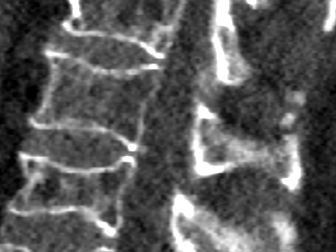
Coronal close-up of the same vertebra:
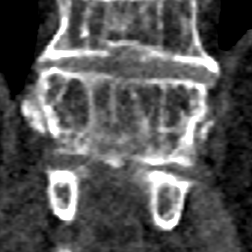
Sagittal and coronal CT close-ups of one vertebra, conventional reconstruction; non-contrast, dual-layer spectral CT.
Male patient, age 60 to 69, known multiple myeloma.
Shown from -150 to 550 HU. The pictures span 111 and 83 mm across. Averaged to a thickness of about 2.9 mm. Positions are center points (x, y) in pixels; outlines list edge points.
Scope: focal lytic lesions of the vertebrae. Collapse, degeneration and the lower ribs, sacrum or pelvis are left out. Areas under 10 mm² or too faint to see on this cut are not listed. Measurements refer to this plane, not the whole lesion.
Thoracic and lumbar spine.
The pictures are centered on T12. Also in view: T10, T11, L1 and L2.
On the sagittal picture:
Focal lytic lesion, partly visible, seen as 2 separate areas, center (140, 13) and center (92, 14). 12 x 5 mm focal lytic lesion, at center (60, 97). 15 x 8 mm focal lytic lesion, at center (136, 89). 12 x 8 mm focal lytic lesion, at center (46, 186). Focal lytic lesion, 10 x 7 mm, at center (111, 182).
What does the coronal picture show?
Partly visible focal lytic lesion, seen as 3 separate areas, center (176, 26), center (76, 23) and center (96, 26). 8 x 4 mm focal lytic lesion, at center (53, 86). Focal lytic lesion, 16 x 11 mm, at center (71, 102). 8 x 5 mm focal lytic lesion, at center (102, 93). 6 x 4 mm focal lytic lesion, at center (125, 97). 14 x 8 mm focal lytic lesion, seen as 2 separate areas, of which the first was measured, center (177, 106) and center (149, 104).
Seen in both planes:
The lesion at center (136, 89) (sagittal) is the one at center (102, 93) (coronal): 11 mm front to back, 5 mm side to side, 11 mm tall.